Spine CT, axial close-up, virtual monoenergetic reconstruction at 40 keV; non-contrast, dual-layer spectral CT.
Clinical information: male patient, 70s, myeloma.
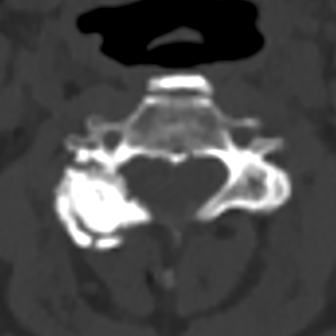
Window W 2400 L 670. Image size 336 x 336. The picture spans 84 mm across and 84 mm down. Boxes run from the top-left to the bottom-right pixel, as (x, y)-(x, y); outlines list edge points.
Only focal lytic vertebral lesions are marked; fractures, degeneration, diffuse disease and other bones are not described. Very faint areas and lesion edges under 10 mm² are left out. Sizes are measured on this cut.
Cervical spine.
The vertebra's cross-section is at (66, 92)-(290, 243).
Recorded lesions:
No lytic lesion was outlined on this cut.